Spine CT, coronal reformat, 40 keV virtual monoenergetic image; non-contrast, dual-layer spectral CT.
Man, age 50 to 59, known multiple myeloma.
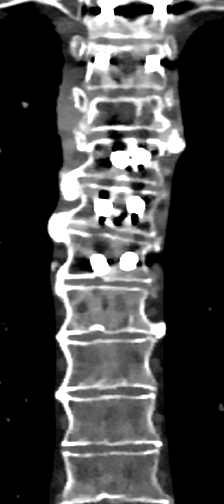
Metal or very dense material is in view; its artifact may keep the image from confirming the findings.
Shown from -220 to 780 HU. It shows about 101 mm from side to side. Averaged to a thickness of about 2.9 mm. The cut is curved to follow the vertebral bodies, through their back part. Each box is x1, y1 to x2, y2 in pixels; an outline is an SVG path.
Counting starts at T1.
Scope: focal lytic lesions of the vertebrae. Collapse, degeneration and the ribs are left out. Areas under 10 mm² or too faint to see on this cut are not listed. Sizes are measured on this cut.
The image shows T1 to T10.
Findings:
Lytic lesion, 25 x 10 mm, outline M110 102H128L132 104L133 111L137 117L142 113L145 102H154V108L151 109L152 120L148 124H141L139 122L137 124H106L102 119L104 116L103 105Z.
Lytic lesion, 6 x 5 mm, at x1=75 y1=302 x2=87 y2=312.
Lytic lesion, 8 x 4 mm, at x1=127 y1=351 x2=141 y2=363.
Lytic lesion, 13 x 8 mm, outline M78 466L98 468V472L102 475L97 478L98 483L95 484L93 480L76 481Z.